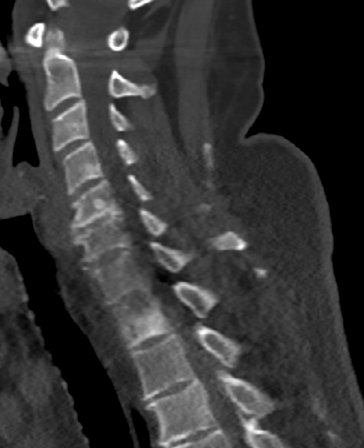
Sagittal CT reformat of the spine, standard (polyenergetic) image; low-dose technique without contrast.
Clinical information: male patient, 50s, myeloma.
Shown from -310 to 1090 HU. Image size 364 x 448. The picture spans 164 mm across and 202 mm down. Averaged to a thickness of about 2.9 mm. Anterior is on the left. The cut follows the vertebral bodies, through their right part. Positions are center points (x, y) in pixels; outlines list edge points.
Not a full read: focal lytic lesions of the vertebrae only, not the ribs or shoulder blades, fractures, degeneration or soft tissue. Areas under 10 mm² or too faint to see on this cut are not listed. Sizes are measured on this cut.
Levels shown: C1 to T4.
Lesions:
Focal osteolytic lesion, 11 by 8 mm, at center (136, 303).
In all, one focal osteolytic lesion on this image.